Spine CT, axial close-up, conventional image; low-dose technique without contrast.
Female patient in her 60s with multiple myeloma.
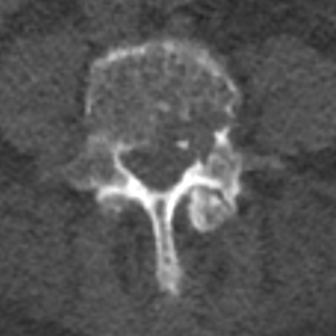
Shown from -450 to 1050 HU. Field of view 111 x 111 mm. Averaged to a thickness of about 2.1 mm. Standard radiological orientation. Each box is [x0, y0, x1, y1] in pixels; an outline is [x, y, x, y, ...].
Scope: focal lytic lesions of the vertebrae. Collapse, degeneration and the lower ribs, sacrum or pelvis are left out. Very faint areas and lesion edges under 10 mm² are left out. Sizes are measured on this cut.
Lumbar spine.
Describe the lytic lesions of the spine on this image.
2.4 x 1.8 cm osteolytic lesion, seen as 2 separate areas, of which the first was measured, outline [204, 103, 207, 103, 213, 111, 222, 112, 226, 116, 225, 122, 212, 132, 211, 151, 205, 157, 200, 156, 195, 138, 181, 137, 171, 143, 159, 142, 157, 127, 162, 123, 159, 113, 173, 114, 180, 120, 189, 120, 190, 111, 199, 110] and [154, 79, 178, 99].
In all, one osteolytic lesion on this image.